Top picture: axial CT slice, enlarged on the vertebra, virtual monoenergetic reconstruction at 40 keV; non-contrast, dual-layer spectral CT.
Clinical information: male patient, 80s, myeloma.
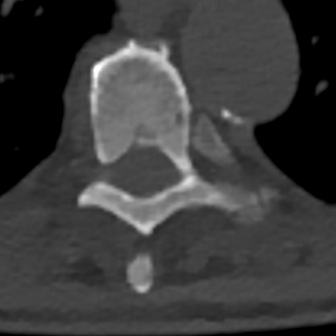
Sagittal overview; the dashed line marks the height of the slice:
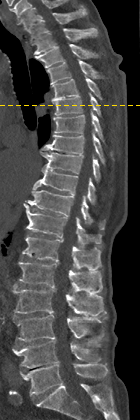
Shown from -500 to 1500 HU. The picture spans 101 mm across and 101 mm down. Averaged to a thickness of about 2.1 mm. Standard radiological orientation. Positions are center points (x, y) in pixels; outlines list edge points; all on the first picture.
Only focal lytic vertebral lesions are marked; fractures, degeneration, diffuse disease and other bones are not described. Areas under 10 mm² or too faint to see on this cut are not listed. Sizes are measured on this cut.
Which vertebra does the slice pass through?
Levels in the slice: T4 and T5.
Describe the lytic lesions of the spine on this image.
No lytic lesion was outlined on this cut.